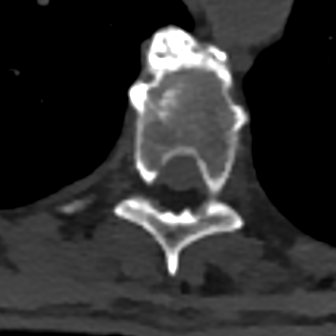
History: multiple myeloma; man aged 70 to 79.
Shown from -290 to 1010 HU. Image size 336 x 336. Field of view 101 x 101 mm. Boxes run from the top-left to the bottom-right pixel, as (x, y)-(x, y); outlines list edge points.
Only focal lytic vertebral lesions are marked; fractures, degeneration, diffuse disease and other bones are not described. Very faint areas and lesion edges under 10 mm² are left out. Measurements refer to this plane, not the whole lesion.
Spine CT, axial close-up, 40 keV virtual monoenergetic image; non-contrast, dual-layer spectral CT.
The slice lies in the thoracic spine.
Recorded lesions:
No lytic lesion is recorded on this cut.